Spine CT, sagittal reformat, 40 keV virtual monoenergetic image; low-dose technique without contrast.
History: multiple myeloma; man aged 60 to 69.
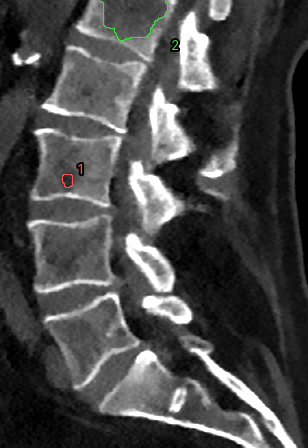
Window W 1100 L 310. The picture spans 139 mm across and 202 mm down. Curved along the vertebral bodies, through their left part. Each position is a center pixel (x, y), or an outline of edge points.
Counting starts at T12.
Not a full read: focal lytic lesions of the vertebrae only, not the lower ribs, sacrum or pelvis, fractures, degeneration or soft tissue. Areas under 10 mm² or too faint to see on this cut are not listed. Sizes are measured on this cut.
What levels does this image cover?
Vertebrae in view: T12 to L5.
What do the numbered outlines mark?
1. Lytic lesion, 6 x 4 mm, at center (67, 180).
2. Lytic lesion, partly visible, outline (100, 0) (164, 0) (166, 10) (162, 16) (153, 21) (145, 36) (120, 39) (114, 27) (104, 24) (104, 2).